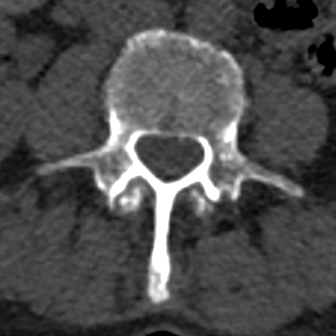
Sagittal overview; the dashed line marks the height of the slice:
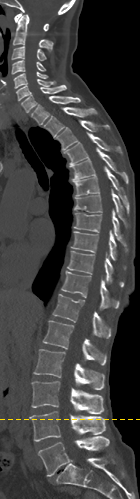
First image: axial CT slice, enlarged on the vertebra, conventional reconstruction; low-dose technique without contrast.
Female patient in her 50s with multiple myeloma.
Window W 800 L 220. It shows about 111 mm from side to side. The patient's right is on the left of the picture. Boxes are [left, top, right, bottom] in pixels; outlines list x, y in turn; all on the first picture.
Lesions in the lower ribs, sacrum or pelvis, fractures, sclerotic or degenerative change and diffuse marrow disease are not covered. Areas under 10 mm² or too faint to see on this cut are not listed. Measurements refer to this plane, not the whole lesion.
Levels in the slice: L3 and L4.
Vertebra: [40, 30, 301, 301].
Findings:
No lytic lesion was outlined on this cut.